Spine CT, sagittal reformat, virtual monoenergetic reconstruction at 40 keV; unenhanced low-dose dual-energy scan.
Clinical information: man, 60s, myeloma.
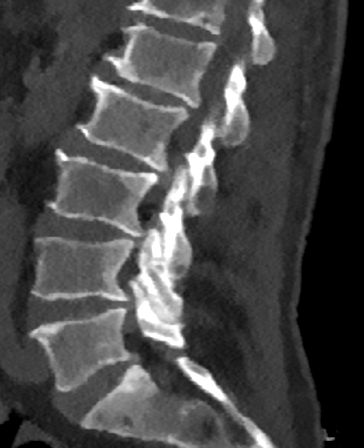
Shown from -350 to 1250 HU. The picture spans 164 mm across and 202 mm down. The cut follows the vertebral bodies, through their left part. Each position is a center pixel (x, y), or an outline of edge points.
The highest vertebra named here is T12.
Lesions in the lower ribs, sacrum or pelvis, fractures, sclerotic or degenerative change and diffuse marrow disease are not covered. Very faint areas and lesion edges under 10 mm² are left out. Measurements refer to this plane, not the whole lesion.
Levels shown: T12 to L5.
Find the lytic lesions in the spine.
Focal osteolytic lesion, partly shown, at center (165, 6). 6 by 5 mm focal osteolytic lesion, at center (144, 126).
In all, two focal osteolytic lesions on this image.